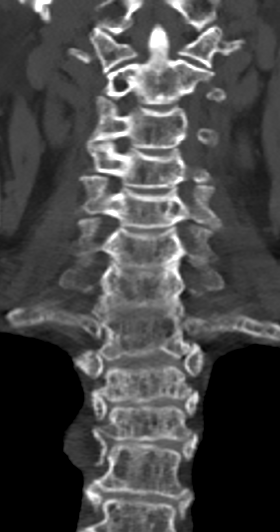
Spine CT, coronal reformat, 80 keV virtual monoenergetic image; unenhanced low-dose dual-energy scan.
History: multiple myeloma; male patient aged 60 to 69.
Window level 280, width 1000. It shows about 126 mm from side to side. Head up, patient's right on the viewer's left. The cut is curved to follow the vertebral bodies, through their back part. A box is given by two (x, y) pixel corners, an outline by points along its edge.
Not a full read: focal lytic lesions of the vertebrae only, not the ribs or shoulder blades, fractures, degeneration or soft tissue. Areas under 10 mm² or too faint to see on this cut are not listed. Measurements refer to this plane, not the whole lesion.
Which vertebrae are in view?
Vertebrae in view: C1 to T5.
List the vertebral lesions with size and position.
- 6 mm lytic lesion, at (114, 79)-(125, 89).
- 5 mm lytic lesion, at (157, 82)-(167, 91).
- 12 mm lytic lesion, at (140, 122)-(164, 142).
- 8 mm lytic lesion, at (135, 167)-(145, 183).
- 5 mm lytic lesion, at (125, 242)-(133, 252).
- 11 mm lytic lesion, at (118, 279)-(134, 299).
- 8 mm lytic lesion, at (142, 280)-(153, 296).
- 8 mm lytic lesion, at (160, 319)-(173, 336).
- 15 mm lytic lesion, outline (134, 414) (137, 415) (141, 414) (144, 416) (145, 419) (150, 422) (153, 419) (153, 416) (156, 417) (155, 424) (150, 422) (147, 425) (149, 433) (142, 435) (135, 434) (137, 430) (142, 429) (141, 427) (142, 423) (137, 420) (133, 422) (134, 424) (128, 425) (130, 429) (125, 428) (127, 425) (133, 422) (133, 419) (131, 416).
- 12 mm lytic lesion, at (114, 451)-(130, 477).
- 7 mm lytic lesion, at (142, 461)-(151, 475).
- Partly shown lytic lesion, at (148, 513)-(166, 531).